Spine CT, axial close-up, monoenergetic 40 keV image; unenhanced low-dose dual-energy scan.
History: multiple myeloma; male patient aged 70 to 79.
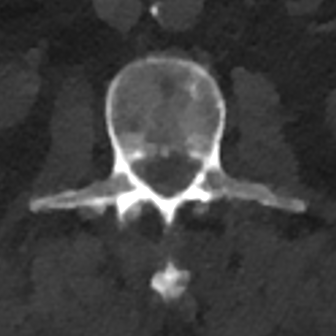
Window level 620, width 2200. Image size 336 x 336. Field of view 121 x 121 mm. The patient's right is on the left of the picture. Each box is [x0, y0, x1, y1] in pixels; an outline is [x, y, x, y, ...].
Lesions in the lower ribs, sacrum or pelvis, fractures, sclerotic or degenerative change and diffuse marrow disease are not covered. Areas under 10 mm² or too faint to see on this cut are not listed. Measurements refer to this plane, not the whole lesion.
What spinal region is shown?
Lumbar spine.
Levels in the slice: L1 and L2.
The vertebra's cross-section is at [30, 56, 303, 223].
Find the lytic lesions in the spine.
- 7 by 5 mm osteolytic lesion, at [160, 78, 173, 96].